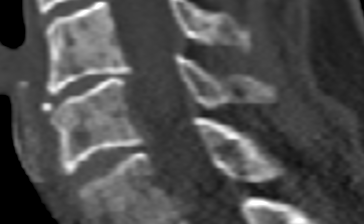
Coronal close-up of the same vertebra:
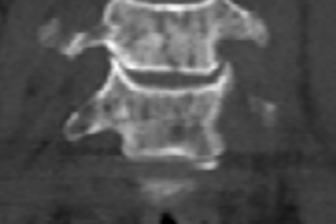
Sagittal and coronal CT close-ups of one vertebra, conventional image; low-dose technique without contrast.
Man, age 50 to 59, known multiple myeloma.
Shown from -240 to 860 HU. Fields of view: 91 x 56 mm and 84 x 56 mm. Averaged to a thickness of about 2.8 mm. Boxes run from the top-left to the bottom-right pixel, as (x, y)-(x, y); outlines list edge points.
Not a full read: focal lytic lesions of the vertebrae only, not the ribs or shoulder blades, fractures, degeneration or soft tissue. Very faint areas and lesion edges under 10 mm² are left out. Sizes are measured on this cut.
Cervical and thoracic spine.
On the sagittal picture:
- 4 x 3 mm focal osteolytic lesion, at (73, 132)-(87, 145).
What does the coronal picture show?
7 x 3 mm focal osteolytic lesion, at (170, 127)-(196, 140).
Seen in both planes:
The lesion at (73, 132)-(87, 145) (sagittal) is the one at (170, 127)-(196, 140) (coronal): 4 mm front to back, 7 mm side to side, 3 mm tall.